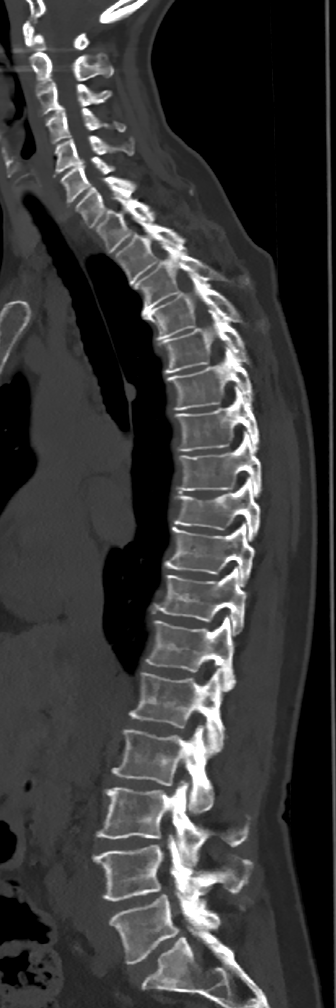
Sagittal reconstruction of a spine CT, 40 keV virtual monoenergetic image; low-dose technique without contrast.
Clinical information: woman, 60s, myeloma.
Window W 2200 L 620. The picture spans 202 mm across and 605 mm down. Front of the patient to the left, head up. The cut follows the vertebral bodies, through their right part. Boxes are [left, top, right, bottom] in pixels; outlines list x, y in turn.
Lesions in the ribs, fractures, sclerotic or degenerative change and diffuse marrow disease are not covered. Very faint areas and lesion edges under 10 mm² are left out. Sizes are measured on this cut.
The image shows C1 to L5.
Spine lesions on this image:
Lytic lesion, 0.5 x 0.4 cm, at [41, 94, 47, 100].
Lytic lesion, 0.6 x 0.3 cm, at [88, 217, 93, 224].
Lytic lesion, 0.8 x 0.6 cm, at [108, 217, 120, 227].
Lytic lesion, 0.6 x 0.3 cm, at [122, 256, 130, 262].
Lytic lesion, 0.8 x 0.3 cm, at [147, 681, 152, 693].
Lytic lesion, 0.8 x 0.4 cm, at [157, 683, 165, 696].
Lytic lesion, 0.6 x 0.4 cm, at [132, 736, 139, 745].
Lytic lesion, 1.0 x 0.6 cm, at [137, 797, 147, 813].